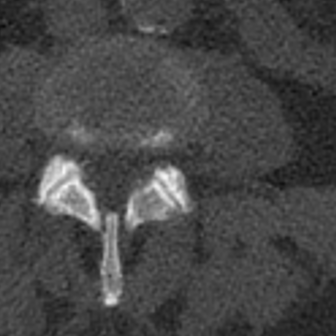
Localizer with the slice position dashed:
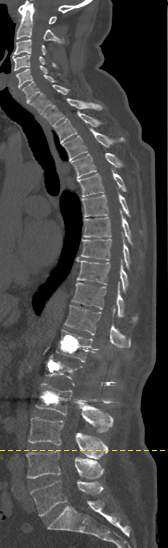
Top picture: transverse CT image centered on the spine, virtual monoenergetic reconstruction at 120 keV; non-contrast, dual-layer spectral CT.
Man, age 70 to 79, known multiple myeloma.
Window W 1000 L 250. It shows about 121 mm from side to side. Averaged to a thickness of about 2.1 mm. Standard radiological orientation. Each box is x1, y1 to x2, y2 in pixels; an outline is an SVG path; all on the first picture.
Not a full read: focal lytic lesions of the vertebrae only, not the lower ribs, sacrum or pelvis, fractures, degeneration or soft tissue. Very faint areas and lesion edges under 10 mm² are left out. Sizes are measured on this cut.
The slice cuts parts of L3 and L4.
Spine lesions on this image:
No focal lytic lesion is marked on this image.